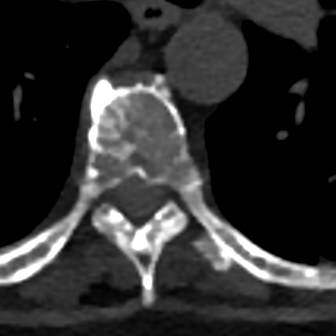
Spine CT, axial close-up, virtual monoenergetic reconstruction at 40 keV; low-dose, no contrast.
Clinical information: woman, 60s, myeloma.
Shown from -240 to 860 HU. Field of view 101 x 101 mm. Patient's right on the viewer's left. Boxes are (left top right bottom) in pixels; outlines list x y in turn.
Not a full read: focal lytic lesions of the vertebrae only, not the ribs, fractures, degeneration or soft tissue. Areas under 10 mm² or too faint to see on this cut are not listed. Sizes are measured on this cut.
Thoracic spine.
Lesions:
Osteolytic lesion, 0.9 x 0.4 cm, at (130 153 154 174).
Total: one osteolytic lesion.